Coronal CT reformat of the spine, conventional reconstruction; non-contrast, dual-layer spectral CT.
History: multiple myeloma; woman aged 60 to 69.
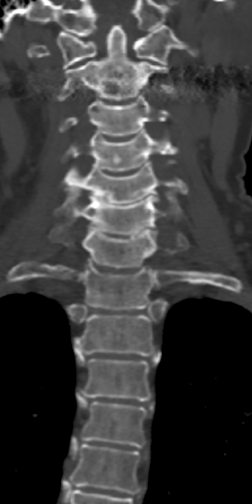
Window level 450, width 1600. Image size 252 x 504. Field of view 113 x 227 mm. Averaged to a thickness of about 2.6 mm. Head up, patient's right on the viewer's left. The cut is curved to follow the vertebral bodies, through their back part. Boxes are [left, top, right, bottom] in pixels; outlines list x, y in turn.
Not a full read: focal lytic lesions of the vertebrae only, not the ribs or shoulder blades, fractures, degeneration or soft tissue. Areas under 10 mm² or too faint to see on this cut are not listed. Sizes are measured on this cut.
Levels shown: C1 to T6.
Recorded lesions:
- 6 x 4 mm lytic lesion, at [108, 84, 118, 93].